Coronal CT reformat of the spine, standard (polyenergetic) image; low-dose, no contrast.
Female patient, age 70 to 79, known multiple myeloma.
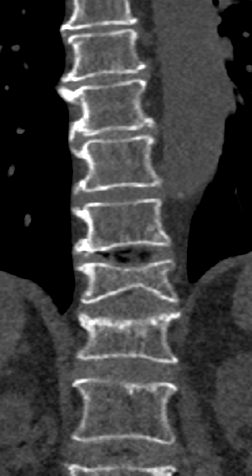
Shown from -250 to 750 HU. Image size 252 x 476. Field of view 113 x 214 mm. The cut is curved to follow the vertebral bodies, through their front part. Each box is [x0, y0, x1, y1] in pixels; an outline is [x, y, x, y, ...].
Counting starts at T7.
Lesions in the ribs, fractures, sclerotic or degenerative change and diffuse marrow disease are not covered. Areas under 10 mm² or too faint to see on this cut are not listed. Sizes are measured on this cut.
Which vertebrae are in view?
The image shows T7 to L3.
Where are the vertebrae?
T7: [63, 0, 135, 28]; T8: [63, 29, 145, 80]; T9: [60, 80, 152, 136]; T10: [75, 136, 160, 191]; T11: [75, 199, 168, 251]; T12: [79, 259, 177, 303]; L1: [77, 312, 179, 363]; L2: [72, 379, 176, 443]; L3: [68, 464, 175, 475]
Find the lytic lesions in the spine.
- Partly shown focal lytic lesion, at [85, 0, 111, 19]; attenuation near 60 HU.
- 17 x 7 mm focal lytic lesion, at [87, 87, 123, 102]; attenuation near 70 HU.
- 19 x 8 mm focal lytic lesion, at [95, 107, 135, 126]; attenuation near 60 HU.
- 5 x 3 mm focal lytic lesion, at [112, 148, 119, 158].
- 6 x 3 mm focal lytic lesion, at [128, 143, 135, 154].
- 12 x 9 mm focal lytic lesion, at [141, 330, 162, 355]; attenuation near 60 HU.
- 8 x 4 mm focal lytic lesion, at [120, 390, 133, 406].
- 5 x 4 mm focal lytic lesion, at [149, 425, 157, 435].